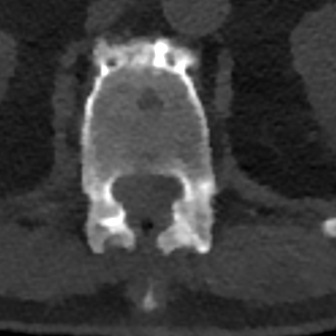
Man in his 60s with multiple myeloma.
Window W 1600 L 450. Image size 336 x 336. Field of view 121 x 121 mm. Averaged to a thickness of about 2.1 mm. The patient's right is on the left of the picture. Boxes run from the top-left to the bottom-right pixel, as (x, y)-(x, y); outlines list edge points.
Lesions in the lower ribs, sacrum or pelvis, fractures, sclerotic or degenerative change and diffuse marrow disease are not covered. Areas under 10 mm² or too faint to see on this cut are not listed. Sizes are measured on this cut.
Axial CT of the spine, zoomed in, virtual monoenergetic reconstruction at 40 keV; unenhanced low-dose dual-energy scan.
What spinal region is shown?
The slice lies in the thoracic and lumbar spine.
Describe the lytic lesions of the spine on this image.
9 by 7 mm lytic lesion, at (137, 89)-(162, 108).